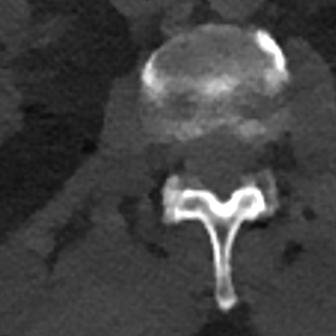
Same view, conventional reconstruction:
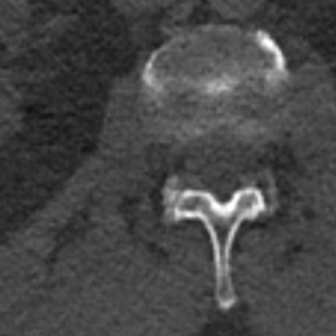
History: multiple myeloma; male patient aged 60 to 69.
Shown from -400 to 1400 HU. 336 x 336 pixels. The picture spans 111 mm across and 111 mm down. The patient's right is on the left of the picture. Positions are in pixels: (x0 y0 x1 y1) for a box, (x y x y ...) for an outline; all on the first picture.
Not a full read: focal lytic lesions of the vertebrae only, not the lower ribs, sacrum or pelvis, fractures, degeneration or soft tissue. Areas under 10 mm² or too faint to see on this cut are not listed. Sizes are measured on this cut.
First image: transverse CT image centered on the spine, virtual monoenergetic reconstruction at 40 keV; non-contrast, dual-layer spectral CT.
Region: lumbar spine.
Recorded lesions:
No lytic lesion is recorded on this cut.